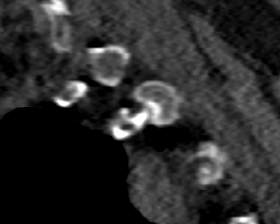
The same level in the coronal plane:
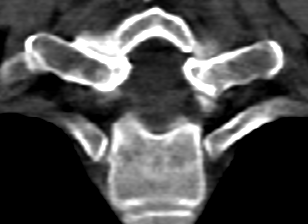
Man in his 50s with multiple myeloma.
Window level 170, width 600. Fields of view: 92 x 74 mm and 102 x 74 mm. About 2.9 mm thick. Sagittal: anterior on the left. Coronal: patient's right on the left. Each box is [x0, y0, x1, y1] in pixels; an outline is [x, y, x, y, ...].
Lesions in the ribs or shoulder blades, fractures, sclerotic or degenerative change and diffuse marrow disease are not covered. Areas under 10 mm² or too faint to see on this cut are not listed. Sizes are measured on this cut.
Sagittal and coronal CT close-ups of one vertebra, conventional reconstruction; non-contrast, dual-layer spectral CT.
Cervical and thoracic spine.
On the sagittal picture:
8 x 6 mm focal lytic lesion, at [97, 53, 121, 72].
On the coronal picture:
12 x 6 mm focal lytic lesion, at [50, 47, 84, 66].
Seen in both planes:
The lesion at [97, 53, 121, 72] (sagittal) is the one at [50, 47, 84, 66] (coronal): 8 mm front to back, 11 mm side to side, 6 mm tall.